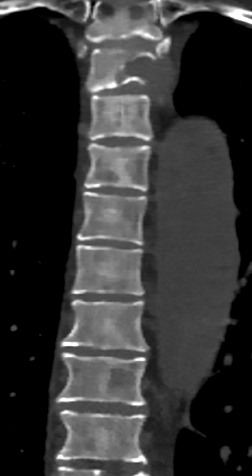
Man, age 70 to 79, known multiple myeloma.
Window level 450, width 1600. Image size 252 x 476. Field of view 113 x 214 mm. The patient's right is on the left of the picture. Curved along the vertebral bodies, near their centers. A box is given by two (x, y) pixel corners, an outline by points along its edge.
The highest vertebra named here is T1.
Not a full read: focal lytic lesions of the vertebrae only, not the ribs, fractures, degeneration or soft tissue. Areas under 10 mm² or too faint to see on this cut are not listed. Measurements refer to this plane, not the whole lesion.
Spine CT, coronal reformat, virtual monoenergetic reconstruction at 40 keV; unenhanced low-dose dual-energy scan.
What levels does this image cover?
Vertebrae in view: T1 to T10.
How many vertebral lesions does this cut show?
Three focal osteolytic lesions.
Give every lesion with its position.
- Focal osteolytic lesion, 7 mm, at (100, 3)-(114, 16).
- Focal osteolytic lesion, 7 mm, at (130, 5)-(142, 19).
- Focal osteolytic lesion, 18 mm, at (115, 57)-(151, 82).